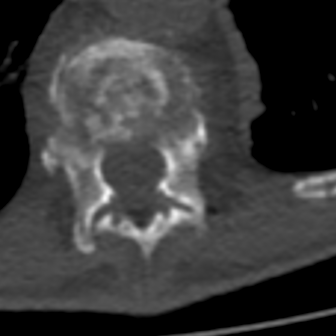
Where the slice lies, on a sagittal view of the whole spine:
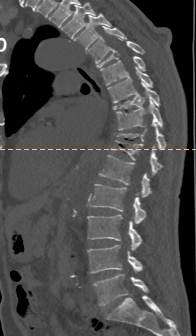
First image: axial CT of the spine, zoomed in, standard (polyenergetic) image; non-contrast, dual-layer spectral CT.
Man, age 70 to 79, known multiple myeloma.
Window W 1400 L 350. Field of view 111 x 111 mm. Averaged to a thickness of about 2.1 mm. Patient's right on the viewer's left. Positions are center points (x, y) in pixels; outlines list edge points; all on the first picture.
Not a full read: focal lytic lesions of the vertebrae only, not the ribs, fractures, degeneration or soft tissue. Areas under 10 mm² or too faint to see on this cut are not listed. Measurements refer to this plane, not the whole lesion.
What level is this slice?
Levels in the slice: T11 and T12.
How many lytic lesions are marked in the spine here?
Two osteolytic lesions.
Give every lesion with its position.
18 by 6 mm osteolytic lesion, outline (74, 92) (90, 103) (90, 107) (82, 118) (82, 124) (91, 138) (89, 143) (78, 143) (74, 136) (74, 125) (77, 121) (77, 108) (71, 98); attenuation near 70 HU.
26 by 9 mm osteolytic lesion, outline (160, 54) (167, 56) (173, 62) (174, 71) (185, 83) (185, 99) (191, 104) (191, 121) (180, 130) (174, 128) (166, 130) (164, 108) (171, 101) (171, 91) (166, 76) (160, 68); attenuation near 110 HU.